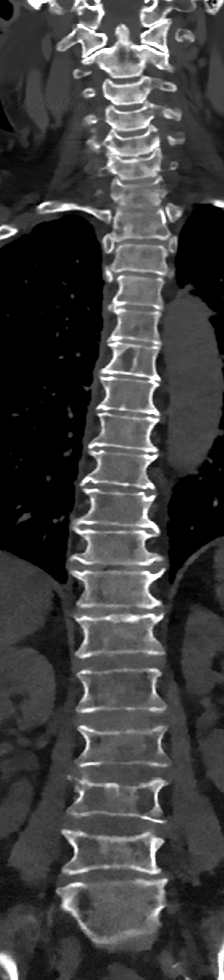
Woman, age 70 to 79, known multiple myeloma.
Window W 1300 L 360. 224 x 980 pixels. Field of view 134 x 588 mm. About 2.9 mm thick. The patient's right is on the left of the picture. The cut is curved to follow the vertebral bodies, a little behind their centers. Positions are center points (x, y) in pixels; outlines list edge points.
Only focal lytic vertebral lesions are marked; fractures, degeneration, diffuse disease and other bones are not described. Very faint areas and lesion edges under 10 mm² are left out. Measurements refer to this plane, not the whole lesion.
Coronal reconstruction of a spine CT, 40 keV virtual monoenergetic image; low-dose technique without contrast.
Levels shown: C1 to L5.
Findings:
Lytic lesion, 15 x 9 mm, at center (128, 55).
Lytic lesion, 6 x 3 mm, at center (118, 142).
Lytic lesion, 7 x 4 mm, at center (119, 228).
Lytic lesion, 6 x 3 mm, seen as 2 separate areas, of which the first was measured, center (136, 329) and center (146, 327).
Lytic lesion, 14 x 8 mm, at center (127, 359).
Lytic lesion, 11 x 8 mm, at center (105, 502).
Lytic lesion, 6 x 4 mm, at center (96, 740).
Lytic lesion, 16 x 11 mm, at center (144, 800).
Lytic lesion, 12 x 6 mm, at center (86, 843).
Lytic lesion, 14 x 7 mm, at center (139, 849).
Lytic lesion, 12 x 8 mm, at center (84, 901).